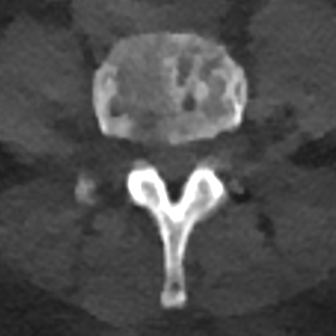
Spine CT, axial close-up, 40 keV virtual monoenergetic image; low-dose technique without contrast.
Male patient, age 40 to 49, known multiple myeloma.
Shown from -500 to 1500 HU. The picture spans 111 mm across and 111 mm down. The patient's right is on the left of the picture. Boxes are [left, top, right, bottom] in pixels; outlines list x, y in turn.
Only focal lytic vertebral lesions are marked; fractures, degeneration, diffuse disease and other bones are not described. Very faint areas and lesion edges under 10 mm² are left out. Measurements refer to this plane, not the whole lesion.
The slice lies in the lumbar spine.
Spine lesions on this image:
[{"label": "focal lytic lesion", "size": "8 mm", "location": "[140, 111, 160, 131]"},
{"label": "focal lytic lesion", "size": "9 mm", "location": "seen as 2 separate areas, of which the first was measured, [179, 58, 192, 83] and [185, 96, 195, 110]"},
{"label": "focal lytic lesion", "size": "8 mm", "location": "[202, 59, 219, 77]"}]